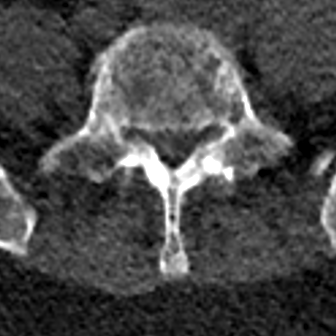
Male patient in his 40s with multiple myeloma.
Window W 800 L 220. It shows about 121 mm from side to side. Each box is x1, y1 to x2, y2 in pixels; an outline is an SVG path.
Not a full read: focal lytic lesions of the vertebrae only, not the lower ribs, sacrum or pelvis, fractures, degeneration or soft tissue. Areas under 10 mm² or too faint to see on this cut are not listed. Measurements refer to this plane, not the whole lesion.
Axial CT slice, enlarged on the vertebra, conventional reconstruction; low-dose, no contrast.
Region: lumbar spine.
The slice passes through L5.
L5 lies at x1=41 y1=26 x2=292 y2=277.
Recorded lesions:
1.1 x 0.9 cm focal osteolytic lesion, at x1=125 y1=80 x2=151 y2=106. Focal osteolytic lesion, 1.2 x 0.6 cm, in 3 parts (size of the first), outline M174 40L192 51L189 60L191 65L188 68L185 67L184 61L171 50L169 43Z, x1=194 y1=73 x2=211 y2=92 and x1=204 y1=56 x2=219 y2=73. 0.8 x 0.4 cm focal osteolytic lesion, at x1=174 y1=103 x2=189 y2=122. Focal osteolytic lesion, 0.6 x 0.4 cm, at x1=231 y1=105 x2=241 y2=122. Focal osteolytic lesion, 0.7 x 0.5 cm, at x1=244 y1=134 x2=262 y2=147.
Summary: five focal osteolytic lesions.